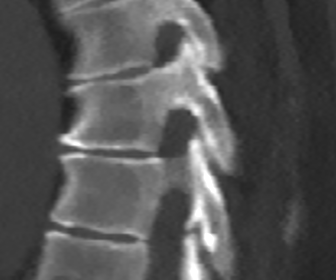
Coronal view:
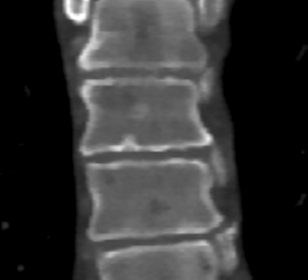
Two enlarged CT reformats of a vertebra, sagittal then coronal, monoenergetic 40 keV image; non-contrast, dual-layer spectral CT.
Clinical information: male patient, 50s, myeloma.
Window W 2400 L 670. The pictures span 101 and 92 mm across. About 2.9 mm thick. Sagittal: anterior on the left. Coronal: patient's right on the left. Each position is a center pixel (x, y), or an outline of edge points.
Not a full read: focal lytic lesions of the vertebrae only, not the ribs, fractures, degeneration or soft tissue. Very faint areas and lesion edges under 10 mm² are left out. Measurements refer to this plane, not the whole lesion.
The pictures show the thoracic spine.
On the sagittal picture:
No focal lytic lesion is marked on this image.
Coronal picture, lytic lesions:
Lytic lesion, 7 by 4 mm, at center (158, 206).